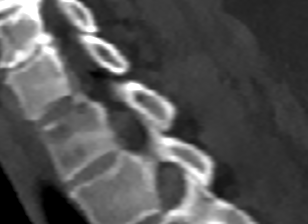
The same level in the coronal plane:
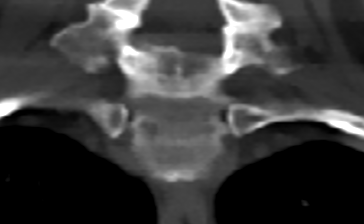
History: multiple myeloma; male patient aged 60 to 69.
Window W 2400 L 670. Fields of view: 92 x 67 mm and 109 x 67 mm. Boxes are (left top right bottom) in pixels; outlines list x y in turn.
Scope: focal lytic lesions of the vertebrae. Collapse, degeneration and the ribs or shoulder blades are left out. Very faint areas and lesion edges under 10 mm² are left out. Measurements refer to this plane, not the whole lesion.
Two enlarged CT reformats of a vertebra, sagittal then coronal, 40 keV virtual monoenergetic image; low-dose technique without contrast.
The pictures show the cervical and thoracic spine.
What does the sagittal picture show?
Focal lytic lesion, 5 x 3 mm, at (51 126 66 137).
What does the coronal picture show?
Focal lytic lesion, 5 x 3 mm, at (145 121 156 134).
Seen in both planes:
The lesion at (51 126 66 137) (sagittal) is the one at (145 121 156 134) (coronal): 5 mm front to back, 3 mm side to side, 4 mm tall.